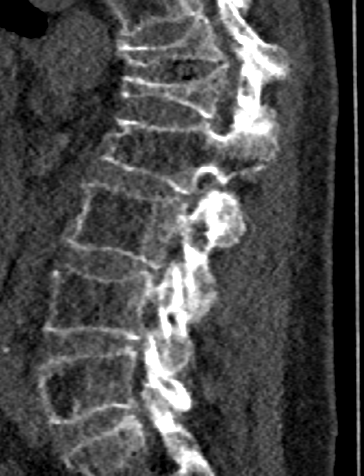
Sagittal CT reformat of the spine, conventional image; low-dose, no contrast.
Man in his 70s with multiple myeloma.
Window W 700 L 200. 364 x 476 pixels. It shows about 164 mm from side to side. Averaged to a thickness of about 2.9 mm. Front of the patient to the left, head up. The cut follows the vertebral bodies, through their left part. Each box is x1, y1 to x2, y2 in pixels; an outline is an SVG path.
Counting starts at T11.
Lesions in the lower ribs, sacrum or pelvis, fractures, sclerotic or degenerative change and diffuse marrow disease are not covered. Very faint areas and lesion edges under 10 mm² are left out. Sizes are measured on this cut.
Levels shown: T11 to L5.
Spine lesions on this image:
- Partly shown focal osteolytic lesion, at x1=125 y1=0 x2=165 y2=22.
- 7 by 4 mm focal osteolytic lesion, at x1=126 y1=84 x2=139 y2=94.
- 5 by 3 mm focal osteolytic lesion, at x1=190 y1=94 x2=199 y2=101.
- 32 by 19 mm focal osteolytic lesion, in 2 parts (size of the first), outline M162 133H166L169 137H181L184 141H187L191 134H198L202 138L200 147L204 154V161L193 166L186 159L181 158L178 161V171L170 174L166 171L153 170L149 166H138L143 163V158L149 157L155 151L158 142L156 134Z and outline M128 135L132 136L135 140L133 156L130 161L125 157V153L116 146V143L111 140Z.
- 36 by 21 mm focal osteolytic lesion, in 2 parts (size of the first), outline M119 198L126 202L150 205L149 213H135L133 215L135 218L126 223L132 228L142 229L136 231L131 237L136 243L134 245H104L97 242H80L91 238L92 232L103 230L96 227L92 223L95 220L91 218L109 216L111 212L116 211Z and x1=93 y1=193 x2=104 y2=206.
- 25 by 16 mm focal osteolytic lesion, at x1=47 y1=366 x2=83 y2=417.